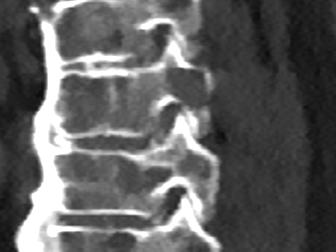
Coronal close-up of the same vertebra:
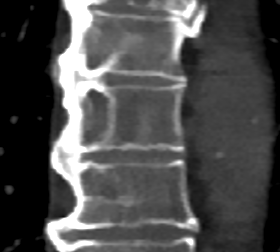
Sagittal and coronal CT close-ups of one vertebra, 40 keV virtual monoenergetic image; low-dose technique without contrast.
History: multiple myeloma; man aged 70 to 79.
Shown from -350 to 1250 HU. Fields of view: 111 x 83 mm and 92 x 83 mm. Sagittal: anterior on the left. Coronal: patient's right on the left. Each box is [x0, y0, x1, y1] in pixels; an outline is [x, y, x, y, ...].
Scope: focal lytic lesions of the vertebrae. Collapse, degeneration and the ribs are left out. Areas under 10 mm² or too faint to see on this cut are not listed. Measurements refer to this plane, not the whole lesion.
The pictures show the thoracic spine.
Centered on T7. Also in view: T5, T6, T8 and T9.
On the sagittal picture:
- Lytic lesion, 17 mm, at [57, 8, 88, 59].
- Lytic lesion, 6 mm, at [110, 30, 123, 47].
- Lytic lesion, 18 mm, at [62, 75, 106, 130].
- Lytic lesion, 6 mm, at [116, 79, 126, 96].
- Lytic lesion, 19 mm, at [116, 158, 171, 194].
- Lytic lesion, partly visible, at [101, 232, 135, 251].
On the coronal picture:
Lytic lesion, partly visible, at [106, 0, 126, 4].
Lytic lesion, 17 mm, at [86, 90, 106, 140].
Lytic lesion, 14 mm, at [116, 100, 138, 140].
Lytic lesion, 6 mm, at [100, 186, 117, 200].
Lytic lesion, 11 mm, outline [170, 187, 180, 190, 179, 200, 183, 203, 185, 213, 180, 219, 162, 217, 157, 211, 171, 205].
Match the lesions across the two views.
Sagittal [62, 75, 106, 130] matches coronal [86, 90, 106, 140]; AP 15 mm, transverse 7 mm, craniocaudal 18 mm.